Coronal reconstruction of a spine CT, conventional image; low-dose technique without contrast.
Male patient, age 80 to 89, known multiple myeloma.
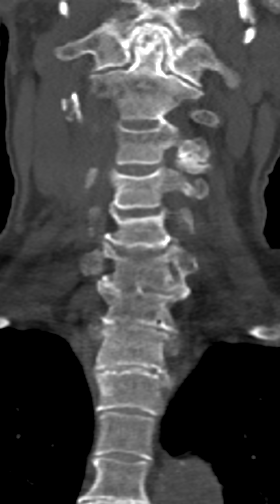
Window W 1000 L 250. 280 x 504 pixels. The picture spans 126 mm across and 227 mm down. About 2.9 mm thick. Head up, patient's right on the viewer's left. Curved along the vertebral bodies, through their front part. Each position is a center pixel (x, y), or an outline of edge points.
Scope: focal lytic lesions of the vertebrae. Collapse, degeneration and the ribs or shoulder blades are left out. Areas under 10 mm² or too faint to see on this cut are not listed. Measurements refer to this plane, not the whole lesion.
Vertebrae in view: C1 to T4.
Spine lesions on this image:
Focal lytic lesion, 5 x 4 mm, at center (102, 87).
Summary: one focal lytic lesion.